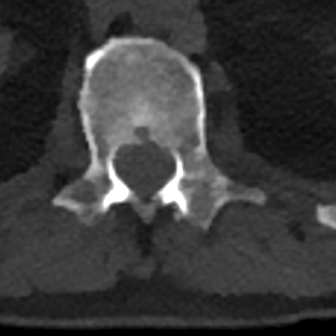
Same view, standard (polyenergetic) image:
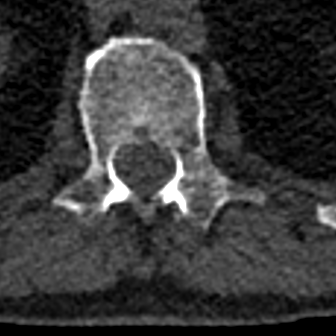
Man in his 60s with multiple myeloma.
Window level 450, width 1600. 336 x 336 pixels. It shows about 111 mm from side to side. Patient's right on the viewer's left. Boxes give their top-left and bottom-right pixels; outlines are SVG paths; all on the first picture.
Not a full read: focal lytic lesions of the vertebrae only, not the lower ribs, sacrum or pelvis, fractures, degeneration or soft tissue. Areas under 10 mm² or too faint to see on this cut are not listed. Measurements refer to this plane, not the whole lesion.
Top picture: axial CT slice, enlarged on the vertebra, monoenergetic 40 keV image; low-dose, no contrast.
The slice lies in the lumbar spine.
The vertebra's cross-section is at x1=54 y1=37 x2=264 y2=228.
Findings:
8 x 5 mm osteolytic lesion, at x1=133 y1=126 x2=154 y2=143.